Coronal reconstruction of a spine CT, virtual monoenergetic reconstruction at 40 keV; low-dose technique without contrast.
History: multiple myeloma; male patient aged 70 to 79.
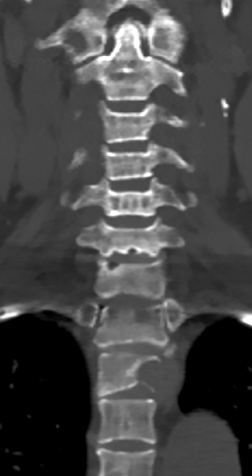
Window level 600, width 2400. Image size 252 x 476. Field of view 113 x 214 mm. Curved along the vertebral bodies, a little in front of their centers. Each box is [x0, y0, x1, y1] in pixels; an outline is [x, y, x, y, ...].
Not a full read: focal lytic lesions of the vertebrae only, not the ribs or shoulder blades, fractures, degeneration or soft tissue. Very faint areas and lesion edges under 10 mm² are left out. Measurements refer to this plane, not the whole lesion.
Levels shown: C1 to T4.
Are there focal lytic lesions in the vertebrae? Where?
12 mm lytic lesion, at [64, 30, 86, 51]. Lytic lesion, 7 mm, at [110, 73, 124, 79]. Lytic lesion, 8 mm, at [135, 310, 149, 321]. 12 mm lytic lesion, at [138, 361, 157, 383].
In all, four lytic lesions on this image.